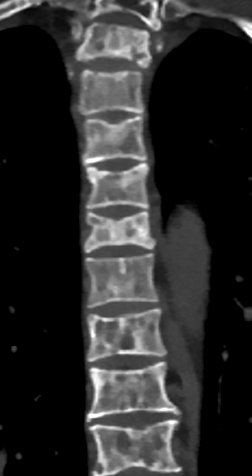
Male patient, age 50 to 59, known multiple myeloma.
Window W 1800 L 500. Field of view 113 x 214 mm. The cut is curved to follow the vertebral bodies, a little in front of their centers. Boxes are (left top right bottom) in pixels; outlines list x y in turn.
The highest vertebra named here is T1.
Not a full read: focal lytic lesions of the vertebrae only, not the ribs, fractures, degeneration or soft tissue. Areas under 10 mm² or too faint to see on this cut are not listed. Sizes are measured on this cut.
Coronal reconstruction of a spine CT, monoenergetic 40 keV image; unenhanced low-dose dual-energy scan.
The image shows T1 to T10.
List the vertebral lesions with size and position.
- Partly shown focal lytic lesion, in 2 parts, (115 0 149 15) and (119 14 138 20).
- 11 by 5 mm focal lytic lesion, at (91 26 103 49).
- 6 by 4 mm focal lytic lesion, at (132 49 144 59).
- 6 by 3 mm focal lytic lesion, at (128 87 134 99).
- 11 by 8 mm focal lytic lesion, at (118 131 138 152).
- 16 by 12 mm focal lytic lesion, at (94 174 125 202).
- 12 by 10 mm focal lytic lesion, in 2 parts (size of the first), (96 321 117 343) and (119 328 134 348).
- 7 by 3 mm focal lytic lesion, at (130 318 144 324).
- 16 by 8 mm focal lytic lesion, in 3 parts (size of the first), outline (144 374 148 374 157 385 158 395 153 402 146 407 140 407 139 405 142 402 148 402 150 400 144 393 150 387 150 383 143 376), (120 391 136 407) and (102 398 109 405).
- 4 by 2 mm focal lytic lesion, at (96 464 101 472).
- 14 by 10 mm focal lytic lesion, at (102 432 131 453).
- 19 by 9 mm focal lytic lesion, outline (159 426 166 427 165 430 160 432 160 438 164 445 153 450 153 462 147 464 139 457 141 445 143 441 146 441 150 445 154 443 152 438 154 429).